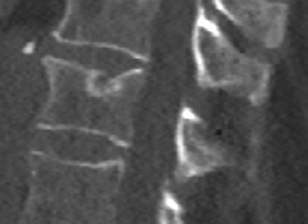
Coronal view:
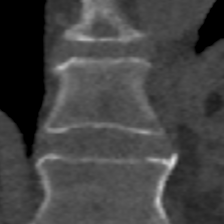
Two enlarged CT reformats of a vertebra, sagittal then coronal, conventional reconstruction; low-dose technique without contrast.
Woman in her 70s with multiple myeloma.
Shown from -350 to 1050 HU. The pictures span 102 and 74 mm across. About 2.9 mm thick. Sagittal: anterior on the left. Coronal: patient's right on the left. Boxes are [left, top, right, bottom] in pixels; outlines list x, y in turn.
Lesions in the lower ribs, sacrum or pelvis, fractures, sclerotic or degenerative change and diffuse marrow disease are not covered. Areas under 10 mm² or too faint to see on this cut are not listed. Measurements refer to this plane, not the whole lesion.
The pictures show the thoracic and lumbar spine.
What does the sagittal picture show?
- 6 x 4 mm osteolytic lesion, at [65, 20, 76, 38].
- Partly shown osteolytic lesion, at [80, 0, 102, 17].
- 12 x 7 mm osteolytic lesion, at [56, 91, 78, 123].
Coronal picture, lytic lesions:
- 9 x 6 mm osteolytic lesion, at [92, 15, 117, 36].
- 11 x 7 mm osteolytic lesion, at [95, 92, 117, 121].
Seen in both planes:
Sagittal [65, 20, 76, 38] matches coronal [92, 15, 117, 36]; AP 4 mm, transverse 8 mm, craniocaudal 7 mm.
Sagittal [56, 91, 78, 123] matches coronal [95, 92, 117, 121]; AP 7 mm, transverse 7 mm, craniocaudal 11 mm.